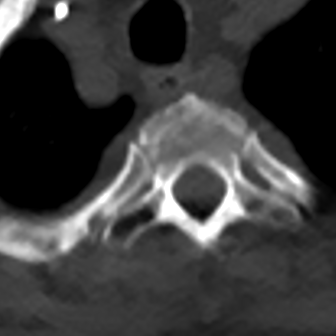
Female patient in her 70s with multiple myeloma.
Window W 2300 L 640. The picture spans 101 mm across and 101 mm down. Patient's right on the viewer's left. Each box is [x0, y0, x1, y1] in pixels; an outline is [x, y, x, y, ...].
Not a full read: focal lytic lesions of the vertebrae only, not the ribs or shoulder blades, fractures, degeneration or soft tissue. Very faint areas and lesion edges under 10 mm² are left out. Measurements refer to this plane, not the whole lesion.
Spine CT, axial close-up, monoenergetic 40 keV image; non-contrast, dual-layer spectral CT.
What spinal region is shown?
Region: thoracic spine.
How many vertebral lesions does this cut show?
No lytic lesion was outlined on this cut.